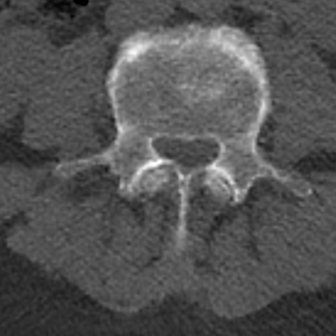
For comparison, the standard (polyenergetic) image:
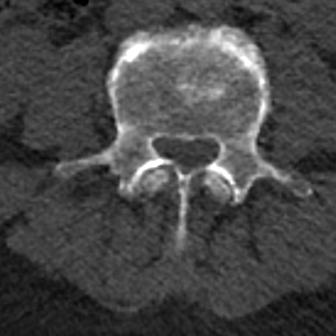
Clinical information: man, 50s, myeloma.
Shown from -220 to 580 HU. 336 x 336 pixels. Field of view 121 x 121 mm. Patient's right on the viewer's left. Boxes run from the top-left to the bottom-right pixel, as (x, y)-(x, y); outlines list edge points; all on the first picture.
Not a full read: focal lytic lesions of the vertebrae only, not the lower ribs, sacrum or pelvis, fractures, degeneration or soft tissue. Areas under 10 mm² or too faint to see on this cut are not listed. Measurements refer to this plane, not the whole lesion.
Top picture: axial CT slice, enlarged on the vertebra, 120 keV virtual monoenergetic image; low-dose technique without contrast.
Region: lumbar spine.
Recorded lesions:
No lytic lesion is recorded on this cut.